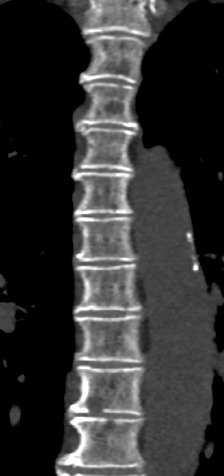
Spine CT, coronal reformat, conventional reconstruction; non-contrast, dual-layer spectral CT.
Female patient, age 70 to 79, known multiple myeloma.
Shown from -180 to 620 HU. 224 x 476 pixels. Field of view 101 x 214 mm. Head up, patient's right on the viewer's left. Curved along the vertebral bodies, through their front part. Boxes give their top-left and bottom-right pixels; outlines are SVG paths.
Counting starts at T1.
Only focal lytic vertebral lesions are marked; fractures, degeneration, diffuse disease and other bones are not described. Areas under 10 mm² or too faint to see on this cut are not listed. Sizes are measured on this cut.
The image shows T1 to T10.
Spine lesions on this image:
| Finding | Size | Location |
|---|---|---|
| lytic lesion | 1.0 x 0.7 cm, attenuation near 60 HU | x1=107 y1=59 x2=128 y2=75 |
| lytic lesion | 0.9 x 0.6 cm, attenuation near 50 HU | x1=103 y1=101 x2=123 y2=114 |
| lytic lesion | 1.3 x 0.3 cm | x1=93 y1=156 x2=120 y2=163 |
| lytic lesion | 0.6 x 0.3 cm | x1=103 y1=185 x2=109 y2=197 |
| lytic lesion | 1.2 x 0.7 cm, attenuation near 70 HU | x1=103 y1=329 x2=120 y2=352 |
| lytic lesion | 1.2 x 0.9 cm, attenuation near 60 HU | in 2 parts (size of the first), x1=88 y1=389 x2=107 y2=414 and x1=97 y1=377 x2=117 y2=392 |
| lytic lesion | 1.3 x 0.8 cm, attenuation near 80 HU | x1=92 y1=421 x2=115 y2=447 |